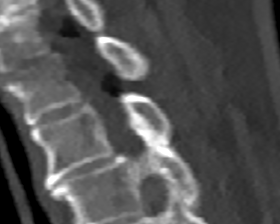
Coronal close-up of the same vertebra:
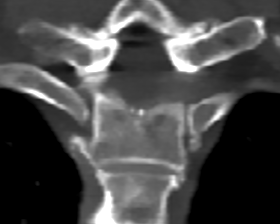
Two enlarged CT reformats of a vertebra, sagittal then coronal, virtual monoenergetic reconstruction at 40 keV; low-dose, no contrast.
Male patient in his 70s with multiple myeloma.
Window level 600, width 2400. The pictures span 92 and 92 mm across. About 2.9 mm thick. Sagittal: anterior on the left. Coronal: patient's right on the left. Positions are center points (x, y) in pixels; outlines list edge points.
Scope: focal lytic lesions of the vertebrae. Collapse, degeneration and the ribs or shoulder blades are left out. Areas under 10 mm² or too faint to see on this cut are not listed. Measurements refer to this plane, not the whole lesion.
Region: cervical and thoracic spine.
Centered on T2. Also in view: C6, C7, T1, T3 and T4.
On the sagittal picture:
| Finding | Size | Location |
|---|---|---|
| focal lytic lesion | 10 x 5 mm | center (86, 128) |
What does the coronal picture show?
| Label | Size on this cut | Position |
|---|---|---|
| focal lytic lesion | 10 x 6 mm | center (155, 129) |
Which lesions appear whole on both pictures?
Sagittal center (86, 128) matches coronal center (155, 129); AP 5 mm, transverse 6 mm, craniocaudal 10 mm.